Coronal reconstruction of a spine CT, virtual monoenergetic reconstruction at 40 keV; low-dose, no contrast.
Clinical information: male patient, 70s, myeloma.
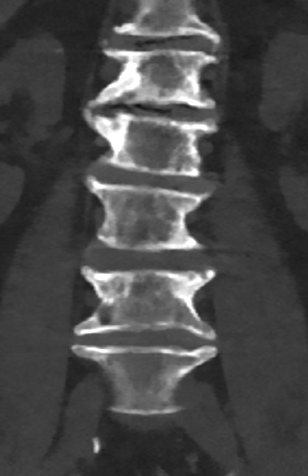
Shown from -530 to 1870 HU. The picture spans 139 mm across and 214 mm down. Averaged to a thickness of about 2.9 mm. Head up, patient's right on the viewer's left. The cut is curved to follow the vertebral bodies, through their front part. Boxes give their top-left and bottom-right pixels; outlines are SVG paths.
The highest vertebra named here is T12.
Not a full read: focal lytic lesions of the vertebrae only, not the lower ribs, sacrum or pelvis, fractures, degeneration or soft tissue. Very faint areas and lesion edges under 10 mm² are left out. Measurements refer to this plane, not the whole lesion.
Levels shown: T12 to L5.
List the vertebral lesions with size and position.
- Focal osteolytic lesion, 10 mm, at x1=150 y1=130 x2=171 y2=141.
- Focal osteolytic lesion, 5 mm, at x1=136 y1=282 x2=145 y2=292.